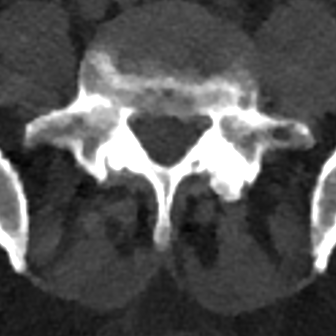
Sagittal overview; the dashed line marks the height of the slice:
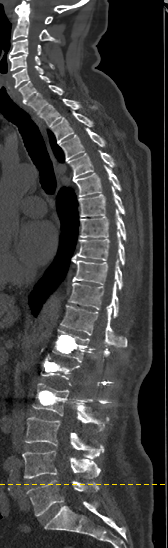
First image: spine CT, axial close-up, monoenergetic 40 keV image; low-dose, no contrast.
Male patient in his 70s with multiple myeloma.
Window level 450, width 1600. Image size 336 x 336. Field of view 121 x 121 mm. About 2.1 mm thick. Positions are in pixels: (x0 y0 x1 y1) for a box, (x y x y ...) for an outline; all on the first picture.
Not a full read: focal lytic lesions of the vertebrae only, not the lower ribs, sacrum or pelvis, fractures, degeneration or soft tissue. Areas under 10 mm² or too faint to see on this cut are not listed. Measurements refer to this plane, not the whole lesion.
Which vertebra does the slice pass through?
The slice cuts parts of L4 and L5.
L5 lies at (26 53 310 245).
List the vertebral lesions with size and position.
No focal lytic lesion is marked on this image.